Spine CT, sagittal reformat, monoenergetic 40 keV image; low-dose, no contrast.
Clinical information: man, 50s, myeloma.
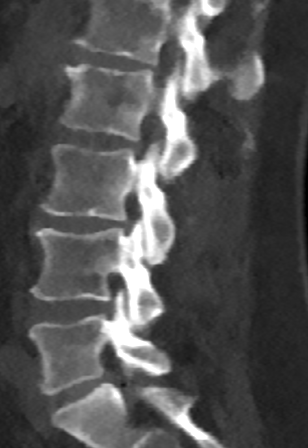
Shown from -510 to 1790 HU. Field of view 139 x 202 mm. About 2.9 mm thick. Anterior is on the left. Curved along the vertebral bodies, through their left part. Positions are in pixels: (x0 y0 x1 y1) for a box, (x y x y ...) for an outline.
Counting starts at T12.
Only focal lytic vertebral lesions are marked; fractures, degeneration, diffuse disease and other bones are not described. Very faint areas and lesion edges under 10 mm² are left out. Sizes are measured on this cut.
Vertebrae in view: T12 to L5.
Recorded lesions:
8 x 6 mm lytic lesion, at (108 92 122 106).
Summary: one lytic lesion.